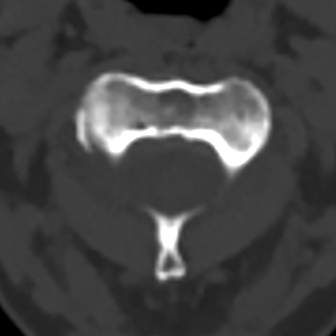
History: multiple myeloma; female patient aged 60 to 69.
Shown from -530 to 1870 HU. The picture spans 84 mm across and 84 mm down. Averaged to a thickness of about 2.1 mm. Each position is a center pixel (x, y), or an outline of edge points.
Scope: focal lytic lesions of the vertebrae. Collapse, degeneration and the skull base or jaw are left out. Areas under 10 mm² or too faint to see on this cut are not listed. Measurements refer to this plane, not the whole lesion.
Axial CT slice, enlarged on the vertebra, virtual monoenergetic reconstruction at 40 keV; unenhanced low-dose dual-energy scan.
The slice passes through C2.
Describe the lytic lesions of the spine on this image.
- Focal osteolytic lesion, 9 x 5 mm, at center (177, 101).